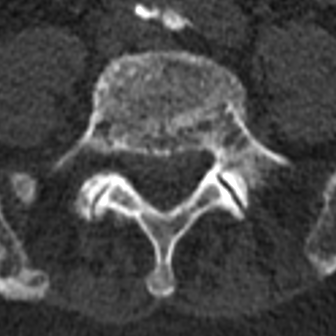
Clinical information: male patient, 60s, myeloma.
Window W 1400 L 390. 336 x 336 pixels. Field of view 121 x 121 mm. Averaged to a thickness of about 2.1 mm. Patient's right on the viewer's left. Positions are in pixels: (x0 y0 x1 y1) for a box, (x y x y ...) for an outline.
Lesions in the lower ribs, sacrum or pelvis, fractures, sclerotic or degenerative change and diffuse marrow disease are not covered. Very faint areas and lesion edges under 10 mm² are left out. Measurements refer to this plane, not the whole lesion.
Spine CT, axial close-up, conventional image; unenhanced low-dose dual-energy scan.
Region: lumbar spine.
Level: L5.
Vertebra: (57 50 284 296).
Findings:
20 x 14 mm osteolytic lesion, outline (169 58 188 64 194 71 198 69 200 71 199 87 196 87 194 77 190 77 186 82 189 94 184 96 184 110 182 112 179 110 180 104 172 101 169 105 163 100 163 95 167 91 175 94 177 98 185 95 185 84 180 77 174 75 172 69 169 70 170 80 163 75 163 62).
In all, one osteolytic lesion on this image.